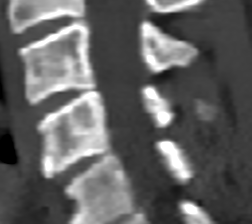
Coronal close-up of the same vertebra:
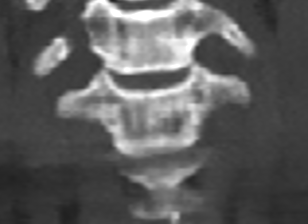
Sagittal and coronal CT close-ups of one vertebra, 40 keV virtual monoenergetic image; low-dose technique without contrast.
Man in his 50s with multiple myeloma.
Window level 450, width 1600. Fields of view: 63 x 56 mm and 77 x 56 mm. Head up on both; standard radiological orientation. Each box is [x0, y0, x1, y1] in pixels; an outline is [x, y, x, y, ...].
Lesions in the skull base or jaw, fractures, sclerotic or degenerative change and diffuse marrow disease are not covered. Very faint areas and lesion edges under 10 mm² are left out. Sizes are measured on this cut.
Region: cervical spine.
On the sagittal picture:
- 8 mm focal osteolytic lesion, at [53, 118, 69, 150].
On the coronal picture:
7 mm focal osteolytic lesion, at [82, 15, 108, 34].
6 mm focal osteolytic lesion, at [175, 13, 199, 28].
14 mm focal osteolytic lesion, outline [111, 94, 127, 102, 132, 127, 142, 124, 147, 130, 144, 135, 135, 138, 125, 132, 119, 120, 120, 105, 105, 100].
6 mm focal osteolytic lesion, at [161, 118, 182, 134].
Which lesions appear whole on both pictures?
Sagittal [53, 118, 69, 150] matches coronal [105, 94, 147, 138]; AP 4 mm, transverse 11 mm, craniocaudal 11 mm.